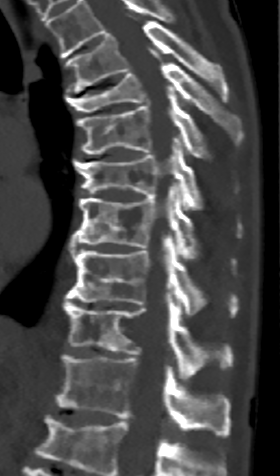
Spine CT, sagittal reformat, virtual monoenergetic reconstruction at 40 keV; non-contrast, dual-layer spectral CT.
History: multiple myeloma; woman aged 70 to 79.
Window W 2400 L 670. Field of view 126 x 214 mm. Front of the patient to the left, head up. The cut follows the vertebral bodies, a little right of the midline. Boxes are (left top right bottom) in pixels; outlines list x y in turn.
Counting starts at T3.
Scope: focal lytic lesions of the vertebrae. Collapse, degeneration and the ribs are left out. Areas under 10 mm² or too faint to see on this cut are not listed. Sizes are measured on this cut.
Vertebrae in view: T3 to L2.
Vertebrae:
T3: (27 0 66 19); T4: (45 0 171 57); T5: (66 22 228 99); T6: (68 52 241 143); T7: (77 90 204 156); T8: (75 139 202 208); T9: (70 185 197 257); T10: (66 237 236 313); T11: (64 296 230 377); T12: (57 355 230 435); L1: (36 417 226 475); L2: (24 467 51 475)
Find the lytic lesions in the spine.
| Finding | Size | Location |
|---|---|---|
| focal lytic lesion | partly shown | (35 0 48 11) |
| focal lytic lesion | 15 x 11 mm | outline (69 15 72 15 76 19 76 23 80 27 80 36 70 36 71 45 66 47 63 35 57 29 54 29 51 23 53 22 58 25 59 20 64 21) |
| focal lytic lesion | 8 x 5 mm | (89 57 100 73) |
| focal lytic lesion | 5 x 4 mm | (116 123 124 134) |
| focal lytic lesion | 12 x 6 mm | (129 170 152 184) |
| focal lytic lesion | 7 x 5 mm | (88 203 98 217) |
| focal lytic lesion | 17 x 11 mm | (118 207 141 240) |
| focal lytic lesion | 12 x 10 mm | in 2 parts (size of the first), (86 259 108 280) and outline (124 267 130 267 128 270 130 277 126 281 132 288 132 295 130 296 112 293 112 286 114 283 121 284 125 281 125 276 122 272) |
| focal lytic lesion | 15 x 11 mm | (80 315 110 340) |
| focal lytic lesion | 7 x 6 mm | (103 370 116 383) |
| focal lytic lesion | 4 x 3 mm | (103 391 110 398) |
| focal lytic lesion | 8 x 6 mm | (55 440 72 455) |